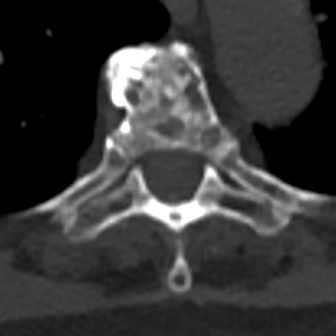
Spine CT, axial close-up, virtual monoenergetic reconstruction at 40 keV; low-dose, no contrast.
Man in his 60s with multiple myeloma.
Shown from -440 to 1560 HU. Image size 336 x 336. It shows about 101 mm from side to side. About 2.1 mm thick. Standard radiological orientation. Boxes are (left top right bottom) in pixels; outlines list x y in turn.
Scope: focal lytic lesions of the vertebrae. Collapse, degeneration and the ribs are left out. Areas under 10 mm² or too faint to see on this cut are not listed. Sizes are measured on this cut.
Region: thoracic spine.
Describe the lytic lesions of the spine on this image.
Focal lytic lesion, 5 x 3 mm, at (126 90 138 103).
Focal lytic lesion, 9 x 6 mm, at (155 119 184 137).
Focal lytic lesion, 4 x 4 mm, at (162 96 174 110).
Focal lytic lesion, 11 x 5 mm, at (183 74 203 110).
Focal lytic lesion, 7 x 6 mm, at (201 125 219 147).